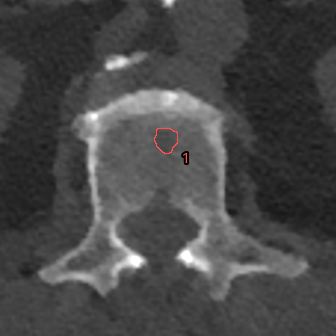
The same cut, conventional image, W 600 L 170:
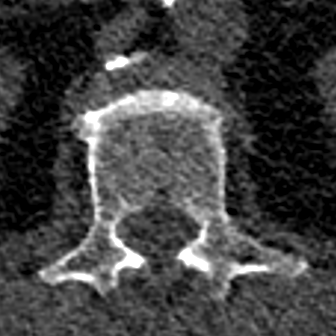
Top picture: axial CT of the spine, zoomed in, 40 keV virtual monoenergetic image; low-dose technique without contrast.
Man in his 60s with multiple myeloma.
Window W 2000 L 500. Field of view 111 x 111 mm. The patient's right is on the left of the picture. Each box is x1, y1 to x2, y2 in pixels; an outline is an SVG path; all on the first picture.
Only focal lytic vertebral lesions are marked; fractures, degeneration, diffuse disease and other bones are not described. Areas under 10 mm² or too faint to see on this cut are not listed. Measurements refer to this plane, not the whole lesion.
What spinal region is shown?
Lumbar spine.
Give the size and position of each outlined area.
1. Focal lytic lesion, 8 mm, outline M158 129H169L176 133V142L168 152L163 151L157 145L155 138Z.